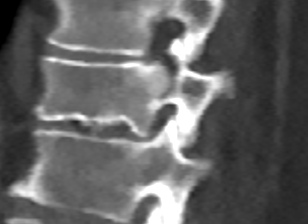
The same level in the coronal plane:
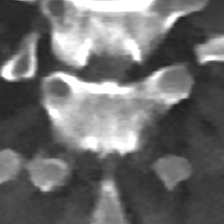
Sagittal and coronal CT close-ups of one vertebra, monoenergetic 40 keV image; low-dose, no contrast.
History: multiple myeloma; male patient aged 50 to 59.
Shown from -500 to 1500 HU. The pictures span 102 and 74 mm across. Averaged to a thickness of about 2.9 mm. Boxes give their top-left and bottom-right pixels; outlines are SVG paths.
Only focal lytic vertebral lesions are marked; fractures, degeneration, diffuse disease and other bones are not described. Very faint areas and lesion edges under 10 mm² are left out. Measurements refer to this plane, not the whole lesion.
Thoracic spine.
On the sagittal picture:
Partly shown focal osteolytic lesion, at x1=191 y1=0 x2=208 y2=16. Focal osteolytic lesion, 0.7 x 0.5 cm, at x1=182 y1=80 x2=202 y2=96.
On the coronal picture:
Partly shown focal osteolytic lesion, at x1=49 y1=0 x2=63 y2=14. 0.6 x 0.5 cm focal osteolytic lesion, at x1=49 y1=81 x2=67 y2=96.
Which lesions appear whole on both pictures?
Sagittal x1=182 y1=80 x2=202 y2=96 matches coronal x1=49 y1=81 x2=67 y2=96; AP 7 mm, transverse 6 mm, craniocaudal 5 mm.